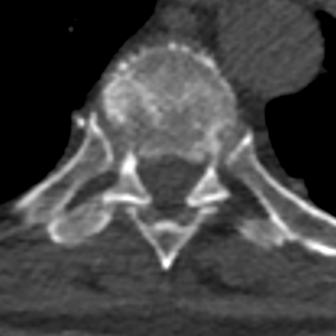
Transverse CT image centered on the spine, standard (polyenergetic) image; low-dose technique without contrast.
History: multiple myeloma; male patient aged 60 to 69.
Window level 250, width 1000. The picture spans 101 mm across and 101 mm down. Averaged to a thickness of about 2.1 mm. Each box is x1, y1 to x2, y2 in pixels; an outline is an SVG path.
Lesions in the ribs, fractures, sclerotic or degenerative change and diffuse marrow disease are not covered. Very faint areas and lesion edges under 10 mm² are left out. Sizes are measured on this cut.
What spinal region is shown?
Region: thoracic spine.
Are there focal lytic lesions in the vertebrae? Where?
No focal lytic lesion is marked on this image.